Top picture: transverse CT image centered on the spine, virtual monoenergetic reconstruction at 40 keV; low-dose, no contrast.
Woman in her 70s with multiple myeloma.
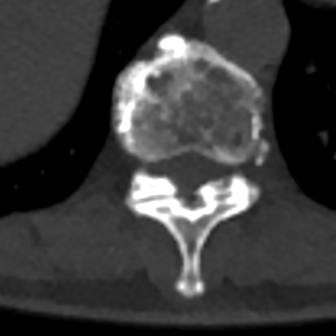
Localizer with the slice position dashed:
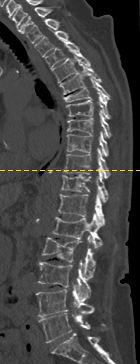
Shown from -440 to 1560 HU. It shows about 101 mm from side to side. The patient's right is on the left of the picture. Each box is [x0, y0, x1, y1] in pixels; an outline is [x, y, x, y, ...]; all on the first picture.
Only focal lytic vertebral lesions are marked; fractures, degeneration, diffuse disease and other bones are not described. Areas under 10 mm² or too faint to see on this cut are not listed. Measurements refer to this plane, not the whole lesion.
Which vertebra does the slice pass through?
Levels in the slice: T10 and T11.
T10 lies at [115, 35, 258, 291].
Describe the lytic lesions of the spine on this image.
8 mm lytic lesion, in 2 parts (size of the first), outline [163, 74, 171, 74, 173, 78, 167, 82, 166, 92, 160, 96, 148, 85, 148, 79] and outline [166, 123, 175, 123, 178, 129, 193, 134, 195, 141, 187, 145, 181, 144, 177, 137, 165, 128].